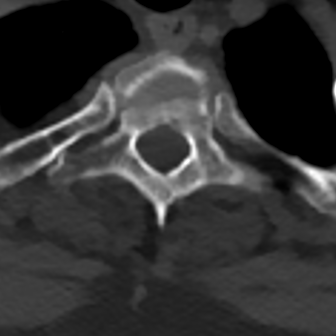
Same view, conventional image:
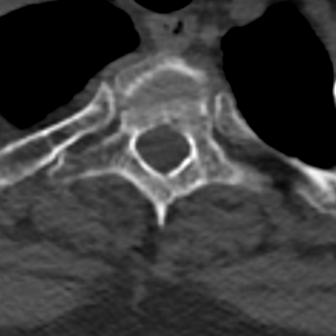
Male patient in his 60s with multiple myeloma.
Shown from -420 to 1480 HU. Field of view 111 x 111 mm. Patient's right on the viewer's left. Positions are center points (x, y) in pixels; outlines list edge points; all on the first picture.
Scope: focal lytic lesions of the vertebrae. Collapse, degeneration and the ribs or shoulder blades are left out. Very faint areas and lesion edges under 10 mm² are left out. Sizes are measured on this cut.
Top picture: axial CT slice, enlarged on the vertebra, monoenergetic 40 keV image; non-contrast, dual-layer spectral CT.
Region: thoracic spine.
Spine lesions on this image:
No focal lytic lesion is marked on this image.